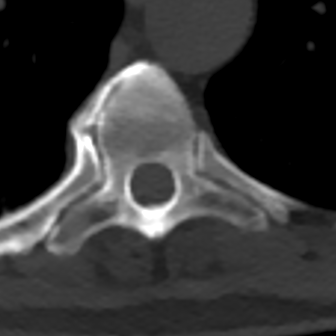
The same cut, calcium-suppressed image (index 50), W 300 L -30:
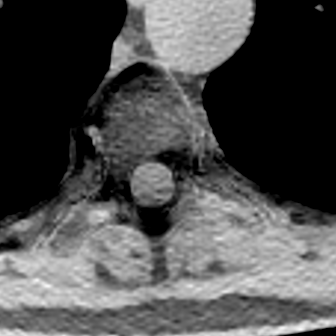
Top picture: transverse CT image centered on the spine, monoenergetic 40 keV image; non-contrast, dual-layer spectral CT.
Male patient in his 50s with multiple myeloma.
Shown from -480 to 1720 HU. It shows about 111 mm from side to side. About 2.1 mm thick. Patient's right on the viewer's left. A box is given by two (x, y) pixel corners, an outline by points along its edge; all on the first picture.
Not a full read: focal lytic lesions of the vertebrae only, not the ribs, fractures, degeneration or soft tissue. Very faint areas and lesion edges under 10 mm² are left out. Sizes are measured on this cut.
The slice lies in the thoracic spine.
Vertebra: (46, 98)-(266, 251).
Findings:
No lytic lesion was outlined on this cut.